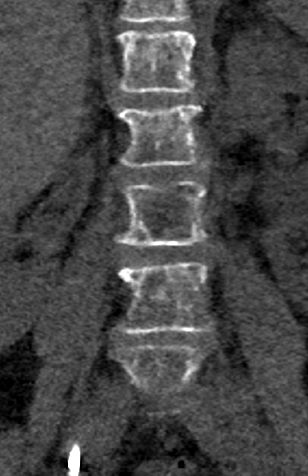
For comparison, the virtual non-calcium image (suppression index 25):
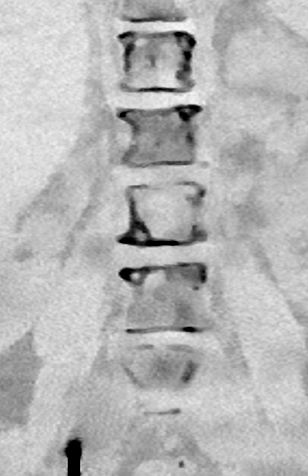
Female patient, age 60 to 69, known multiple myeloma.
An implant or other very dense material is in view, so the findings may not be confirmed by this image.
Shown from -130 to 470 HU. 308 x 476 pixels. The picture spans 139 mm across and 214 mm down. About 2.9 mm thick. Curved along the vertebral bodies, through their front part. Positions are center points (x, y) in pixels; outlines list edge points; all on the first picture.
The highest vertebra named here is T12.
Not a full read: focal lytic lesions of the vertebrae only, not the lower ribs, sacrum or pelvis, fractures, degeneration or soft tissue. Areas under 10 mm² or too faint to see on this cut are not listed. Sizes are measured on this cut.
First image: coronal CT reformat of the spine, conventional reconstruction; low-dose, no contrast.
Vertebrae in view: T12 to L5.
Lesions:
Focal lytic lesion, 0.5 x 0.3 cm, at center (141, 42). Focal lytic lesion, 1.4 x 0.9 cm, seen as 2 separate areas, of which the first was measured, center (164, 73) and center (171, 52); about 70 HU inside. 2.9 x 1.9 cm focal lytic lesion, outline (180, 186) (189, 186) (195, 190) (195, 192) (179, 195) (189, 203) (189, 208) (185, 212) (186, 224) (166, 229) (161, 237) (152, 236) (150, 229) (138, 216) (136, 206) (157, 193) (168, 193); about 30 HU inside. 1.3 x 0.7 cm focal lytic lesion, at center (154, 281); about 50 HU inside.
Total: four focal lytic lesions. The largest measures 2.9 x 1.9 cm.